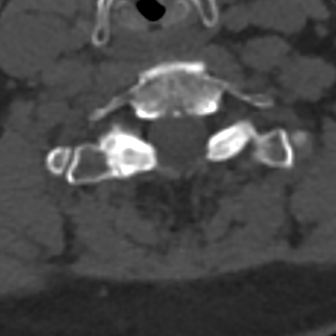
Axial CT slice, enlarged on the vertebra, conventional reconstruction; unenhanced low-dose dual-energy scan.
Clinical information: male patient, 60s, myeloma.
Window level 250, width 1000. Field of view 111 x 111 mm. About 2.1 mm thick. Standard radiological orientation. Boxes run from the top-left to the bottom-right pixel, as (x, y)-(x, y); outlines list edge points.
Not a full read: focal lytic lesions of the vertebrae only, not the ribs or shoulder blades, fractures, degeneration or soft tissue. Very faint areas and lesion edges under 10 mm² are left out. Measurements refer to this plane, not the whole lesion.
Cervical and thoracic spine.
The slice cuts parts of C7 and T1.
Spine lesions on this image:
No lytic lesion is recorded on this cut.